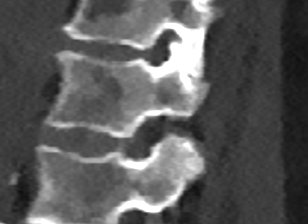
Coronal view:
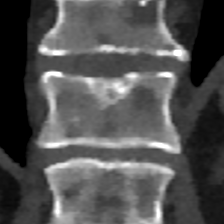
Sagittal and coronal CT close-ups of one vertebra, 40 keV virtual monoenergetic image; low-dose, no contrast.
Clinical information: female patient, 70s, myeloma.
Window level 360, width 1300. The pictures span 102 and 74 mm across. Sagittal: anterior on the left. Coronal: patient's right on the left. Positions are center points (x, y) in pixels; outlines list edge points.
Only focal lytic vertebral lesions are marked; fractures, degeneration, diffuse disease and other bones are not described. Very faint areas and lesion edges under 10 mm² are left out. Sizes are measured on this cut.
Thoracic and lumbar spine.
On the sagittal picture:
Partly shown focal osteolytic lesion, at center (103, 10).
Partly shown focal osteolytic lesion, at center (178, 10).
13 mm focal osteolytic lesion, outline (95, 67) (101, 67) (104, 76) (110, 76) (117, 81) (123, 90) (120, 98) (115, 99) (103, 90) (101, 81) (94, 80).
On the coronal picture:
- Partly shown focal osteolytic lesion, at center (140, 12).
- 10 mm focal osteolytic lesion, at center (144, 98).
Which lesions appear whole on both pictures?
Sagittal center (108, 83) matches coronal center (144, 98); AP 10 mm, transverse 9 mm, craniocaudal 11 mm.